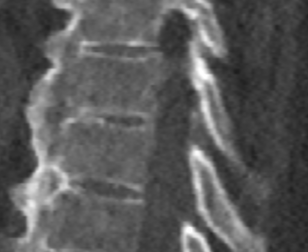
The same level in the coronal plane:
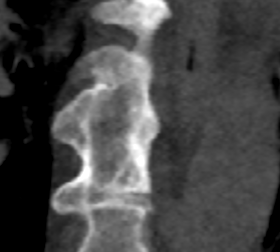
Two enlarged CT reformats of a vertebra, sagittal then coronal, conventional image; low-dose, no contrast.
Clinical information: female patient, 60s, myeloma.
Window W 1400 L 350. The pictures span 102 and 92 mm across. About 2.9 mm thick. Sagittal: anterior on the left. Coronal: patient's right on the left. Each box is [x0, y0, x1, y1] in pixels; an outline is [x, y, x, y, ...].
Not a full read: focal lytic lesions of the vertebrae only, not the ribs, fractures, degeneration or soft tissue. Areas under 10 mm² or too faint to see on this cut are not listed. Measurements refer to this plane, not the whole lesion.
Region: thoracic spine.
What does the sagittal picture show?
| Finding | Size | Location |
|---|---|---|
| lytic lesion | 19 by 7 mm | outline [64, 72, 67, 74, 65, 80, 74, 89, 73, 93, 65, 98, 65, 116, 55, 129, 47, 122, 47, 115, 56, 105, 53, 87, 60, 74] |
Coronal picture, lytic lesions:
| Finding | Size | Location |
|---|---|---|
| lytic lesion | 21 by 10 mm | outline [116, 90, 123, 90, 125, 98, 123, 104, 125, 111, 121, 117, 126, 125, 125, 131, 122, 136, 114, 136, 108, 141, 105, 148, 99, 149, 96, 148, 98, 139, 93, 134, 104, 116, 101, 111, 112, 108, 110, 101] |
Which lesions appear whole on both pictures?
The lesion at [47, 72, 74, 129] (sagittal) is the one at [93, 90, 126, 149] (coronal): 9 mm front to back, 11 mm side to side, 20 mm tall.